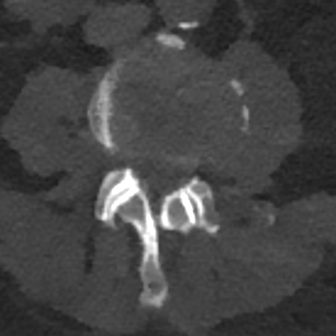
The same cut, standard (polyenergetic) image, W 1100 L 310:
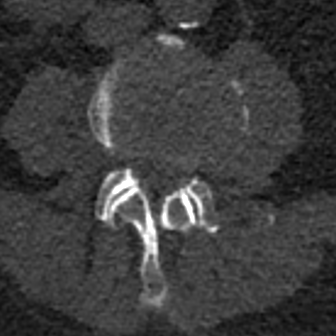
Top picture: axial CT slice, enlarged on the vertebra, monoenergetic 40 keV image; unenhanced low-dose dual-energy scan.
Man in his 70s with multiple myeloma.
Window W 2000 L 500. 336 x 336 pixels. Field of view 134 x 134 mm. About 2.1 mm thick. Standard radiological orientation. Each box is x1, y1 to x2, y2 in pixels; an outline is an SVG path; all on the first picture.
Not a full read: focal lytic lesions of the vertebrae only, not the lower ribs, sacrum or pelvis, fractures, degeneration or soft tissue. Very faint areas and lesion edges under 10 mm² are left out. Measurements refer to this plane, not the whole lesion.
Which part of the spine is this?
Region: lumbar spine.
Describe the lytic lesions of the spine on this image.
No lytic lesion was outlined on this cut.